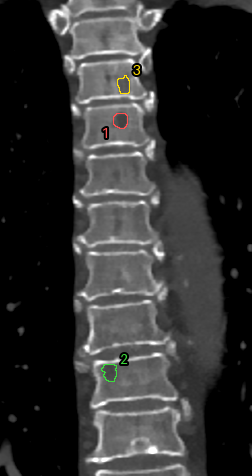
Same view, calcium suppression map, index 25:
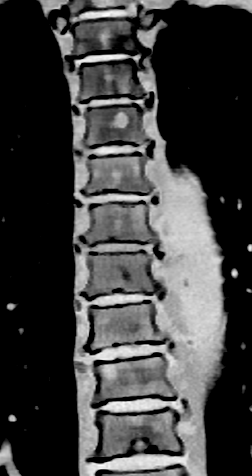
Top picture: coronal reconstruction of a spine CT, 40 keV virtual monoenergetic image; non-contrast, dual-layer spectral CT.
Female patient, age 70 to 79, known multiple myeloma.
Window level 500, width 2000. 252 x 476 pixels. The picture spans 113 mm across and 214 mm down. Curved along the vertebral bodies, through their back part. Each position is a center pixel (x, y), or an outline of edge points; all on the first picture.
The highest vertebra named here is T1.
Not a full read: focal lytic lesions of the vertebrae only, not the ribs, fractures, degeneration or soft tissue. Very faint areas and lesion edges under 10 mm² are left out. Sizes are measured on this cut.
The image shows T1 to T11.
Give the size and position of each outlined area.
1. 0.7 x 0.6 cm focal osteolytic lesion, at center (120, 120).
2. 0.8 x 0.6 cm focal osteolytic lesion, at center (108, 372).
3. 0.8 x 0.5 cm focal osteolytic lesion, at center (123, 84).